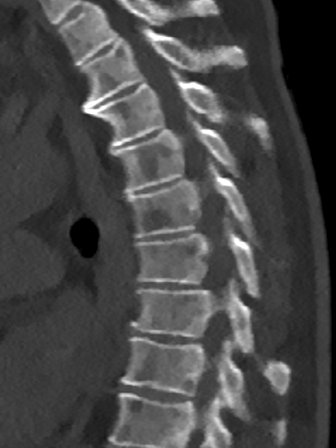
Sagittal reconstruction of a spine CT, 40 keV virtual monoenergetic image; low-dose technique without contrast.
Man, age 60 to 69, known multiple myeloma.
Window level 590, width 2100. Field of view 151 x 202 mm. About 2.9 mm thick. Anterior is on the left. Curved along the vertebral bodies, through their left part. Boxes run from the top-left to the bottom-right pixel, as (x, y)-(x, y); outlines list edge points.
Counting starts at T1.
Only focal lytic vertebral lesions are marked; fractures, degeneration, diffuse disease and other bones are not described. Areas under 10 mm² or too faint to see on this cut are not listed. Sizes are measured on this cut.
Vertebrae in view: T1 to T10.
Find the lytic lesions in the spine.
Focal lytic lesion, 7 x 4 mm, at (67, 32)-(79, 44). Focal lytic lesion, 10 x 6 mm, at (100, 73)-(118, 88). Focal lytic lesion, 4 x 3 mm, at (115, 48)-(123, 56). Focal lytic lesion, 10 x 5 mm, at (117, 102)-(135, 120). Focal lytic lesion, 13 x 8 mm, at (139, 155)-(158, 179). 13 x 11 mm focal lytic lesion, at (143, 206)-(170, 231). Focal lytic lesion, 13 x 8 mm, at (135, 357)-(156, 380). 9 x 5 mm focal lytic lesion, at (117, 425)-(129, 441). 6 x 5 mm focal lytic lesion, at (130, 401)-(142, 412).
Summary: nine focal lytic lesions.